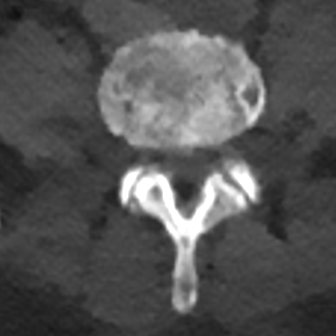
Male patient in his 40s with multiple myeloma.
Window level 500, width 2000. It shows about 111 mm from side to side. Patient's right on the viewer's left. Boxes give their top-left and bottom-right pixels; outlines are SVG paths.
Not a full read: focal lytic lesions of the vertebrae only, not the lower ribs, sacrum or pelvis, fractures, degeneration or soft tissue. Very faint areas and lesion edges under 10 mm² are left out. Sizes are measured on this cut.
Axial CT of the spine, zoomed in, 40 keV virtual monoenergetic image; non-contrast, dual-layer spectral CT.
Lumbar spine.
The slice cuts parts of L4 and L5.
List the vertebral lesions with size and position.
4 x 3 mm osteolytic lesion, at x1=125 y1=100 x2=133 y2=111. Osteolytic lesion, 6 x 5 mm, at x1=243 y1=88 x2=257 y2=105.
Total: two osteolytic lesions. The largest measures 6 x 5 mm.